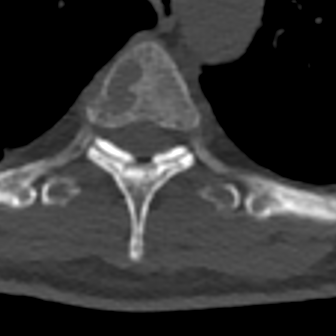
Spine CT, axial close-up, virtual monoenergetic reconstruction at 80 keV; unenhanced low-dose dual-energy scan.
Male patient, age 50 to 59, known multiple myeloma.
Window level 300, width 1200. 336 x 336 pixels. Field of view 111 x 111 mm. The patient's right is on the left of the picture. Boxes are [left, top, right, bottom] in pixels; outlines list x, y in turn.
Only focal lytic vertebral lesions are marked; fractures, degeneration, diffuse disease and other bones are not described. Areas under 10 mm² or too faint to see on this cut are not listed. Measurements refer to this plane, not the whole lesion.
Region: thoracic spine.
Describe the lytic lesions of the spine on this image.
[{"label": "osteolytic lesion", "size": "20 mm", "location": "outline [129, 60, 134, 61, 142, 70, 141, 76, 127, 87, 136, 97, 132, 106, 118, 115, 111, 112, 102, 113, 101, 103, 107, 99, 107, 88, 111, 80, 119, 67, 126, 65]"}]